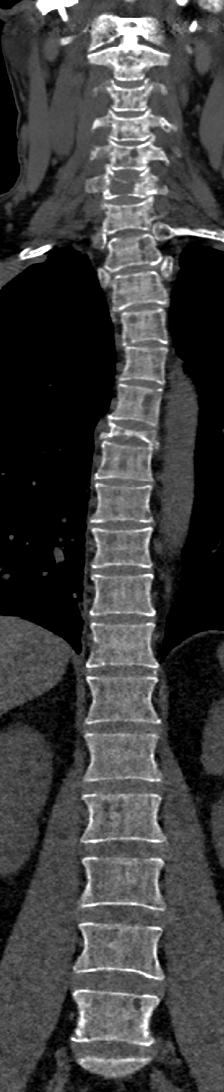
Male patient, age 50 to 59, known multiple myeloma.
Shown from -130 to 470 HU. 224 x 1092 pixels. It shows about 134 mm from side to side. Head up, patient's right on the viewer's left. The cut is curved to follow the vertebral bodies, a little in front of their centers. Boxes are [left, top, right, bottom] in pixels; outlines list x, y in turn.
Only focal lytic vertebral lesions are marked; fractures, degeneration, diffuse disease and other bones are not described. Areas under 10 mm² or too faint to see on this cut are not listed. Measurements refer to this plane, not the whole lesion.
Spine CT, coronal reformat, standard (polyenergetic) image; low-dose technique without contrast.
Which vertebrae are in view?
The image shows C1 to L5.
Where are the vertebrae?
C1: [60, 13, 191, 52]
C2: [87, 35, 170, 80]
C3: [94, 79, 165, 110]
C4: [93, 110, 171, 140]
C5: [91, 139, 178, 169]
C6: [85, 165, 168, 199]
C7: [102, 198, 155, 233]
T1: [104, 235, 162, 271]
T2: [112, 272, 168, 310]
T3: [122, 309, 167, 344]
T4: [120, 347, 167, 383]
T5: [109, 384, 162, 425]
T6: [101, 423, 155, 444]
T7: [96, 442, 152, 480]
T8: [91, 484, 152, 522]
T9: [91, 528, 152, 567]
T10: [89, 575, 154, 615]
T11: [86, 623, 157, 667]
T12: [85, 677, 160, 723]
L1: [83, 733, 162, 780]
L2: [81, 794, 165, 842]
L3: [78, 857, 165, 910]
L4: [73, 923, 163, 978]
L5: [72, 990, 158, 1044]
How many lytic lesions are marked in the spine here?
20 lytic lesions.
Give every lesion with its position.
6 by 3 mm lytic lesion, at [117, 100, 123, 107].
6 by 5 mm lytic lesion, at [130, 149, 137, 157].
21 by 12 mm lytic lesion, outline [138, 175, 142, 180, 134, 184, 132, 191, 124, 195, 113, 194, 111, 192, 111, 176, 114, 176, 115, 179, 127, 179, 137, 177].
6 by 5 mm lytic lesion, at [138, 239, 145, 249].
5 by 3 mm lytic lesion, at [117, 295, 124, 300].
4 by 3 mm lytic lesion, at [151, 276, 155, 282].
5 by 4 mm lytic lesion, at [129, 316, 137, 322].
15 by 5 mm lytic lesion, at [153, 313, 163, 336].
4 by 3 mm lytic lesion, at [154, 368, 160, 373].
13 by 7 mm lytic lesion, at [142, 394, 153, 414].
5 by 3 mm lytic lesion, at [103, 464, 108, 469].
11 by 6 mm lytic lesion, at [119, 453, 129, 469].
6 by 3 mm lytic lesion, at [143, 459, 147, 467].
7 by 6 mm lytic lesion, at [107, 533, 116, 543].
6 by 4 mm lytic lesion, at [91, 643, 98, 651].
5 by 3 mm lytic lesion, at [99, 687, 103, 693].
6 by 4 mm lytic lesion, at [144, 710, 150, 717].
12 by 6 mm lytic lesion, at [102, 801, 111, 820].
20 by 5 mm lytic lesion, at [93, 863, 101, 896].
7 by 5 mm lytic lesion, at [133, 998, 140, 1009].